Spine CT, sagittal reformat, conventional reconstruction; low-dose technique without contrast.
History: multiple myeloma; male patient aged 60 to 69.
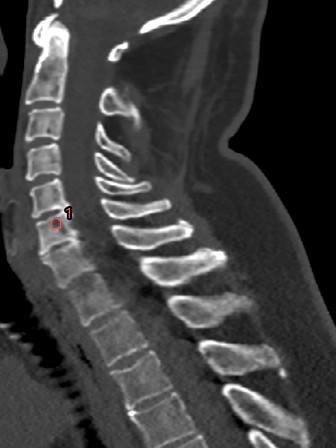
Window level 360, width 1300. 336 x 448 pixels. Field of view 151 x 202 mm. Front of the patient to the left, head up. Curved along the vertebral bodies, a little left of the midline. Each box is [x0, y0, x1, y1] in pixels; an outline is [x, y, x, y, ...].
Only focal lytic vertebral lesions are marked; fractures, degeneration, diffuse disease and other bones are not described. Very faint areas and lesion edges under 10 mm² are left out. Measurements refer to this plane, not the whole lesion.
Levels shown: C1 to T5.
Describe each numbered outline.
1. 4 mm osteolytic lesion, at [52, 219, 59, 227].